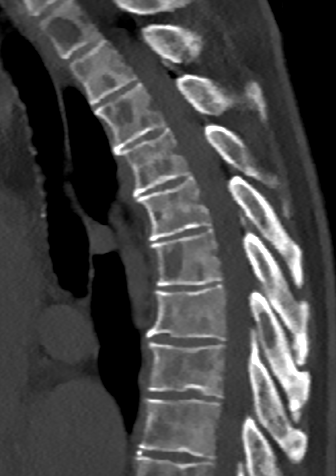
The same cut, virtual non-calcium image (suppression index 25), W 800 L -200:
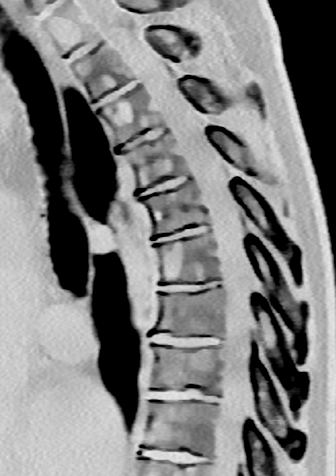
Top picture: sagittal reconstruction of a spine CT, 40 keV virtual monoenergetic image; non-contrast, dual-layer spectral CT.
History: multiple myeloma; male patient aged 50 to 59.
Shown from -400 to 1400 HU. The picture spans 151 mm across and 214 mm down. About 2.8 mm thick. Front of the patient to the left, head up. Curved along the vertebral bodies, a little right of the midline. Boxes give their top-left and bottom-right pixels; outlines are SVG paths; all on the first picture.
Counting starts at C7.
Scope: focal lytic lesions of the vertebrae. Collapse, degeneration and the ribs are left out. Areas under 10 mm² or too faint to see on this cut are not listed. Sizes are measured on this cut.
Levels shown: C7 to T10.
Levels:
C7: x1=25 y1=0 x2=56 y2=15; T1: x1=41 y1=0 x2=189 y2=59; T2: x1=70 y1=24 x2=198 y2=103; T3: x1=95 y1=75 x2=262 y2=152; T4: x1=120 y1=125 x2=276 y2=195; T5: x1=138 y1=177 x2=303 y2=285; T6: x1=152 y1=229 x2=307 y2=341; T7: x1=146 y1=285 x2=309 y2=411; T8: x1=148 y1=330 x2=305 y2=460; T9: x1=140 y1=400 x2=276 y2=475; T10: x1=136 y1=454 x2=243 y2=475
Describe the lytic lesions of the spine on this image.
1.4 x 1.0 cm focal osteolytic lesion, at x1=50 y1=17 x2=79 y2=44. Focal osteolytic lesion, 0.7 x 0.4 cm, at x1=103 y1=75 x2=114 y2=85. 1.0 x 0.6 cm focal osteolytic lesion, at x1=117 y1=103 x2=130 y2=124. Focal osteolytic lesion, 0.4 x 0.3 cm, at x1=142 y1=118 x2=149 y2=126. Focal osteolytic lesion, 0.9 x 0.7 cm, in 2 parts (size of the first), x1=154 y1=160 x2=173 y2=174 and x1=140 y1=167 x2=149 y2=187. Focal osteolytic lesion, 1.7 x 0.8 cm, at x1=164 y1=243 x2=180 y2=278. 1.6 x 0.5 cm focal osteolytic lesion, at x1=261 y1=313 x2=273 y2=347. Focal osteolytic lesion, 0.6 x 0.5 cm, at x1=154 y1=421 x2=167 y2=433. Focal osteolytic lesion, partly shown, at x1=146 y1=468 x2=157 y2=475. Focal osteolytic lesion, partly shown, at x1=185 y1=468 x2=194 y2=475.
Total: ten focal osteolytic lesions.